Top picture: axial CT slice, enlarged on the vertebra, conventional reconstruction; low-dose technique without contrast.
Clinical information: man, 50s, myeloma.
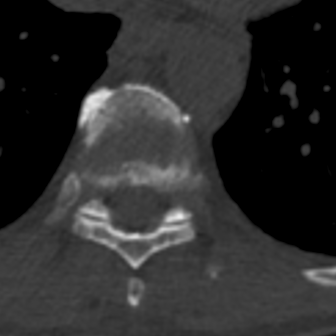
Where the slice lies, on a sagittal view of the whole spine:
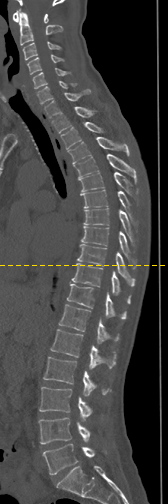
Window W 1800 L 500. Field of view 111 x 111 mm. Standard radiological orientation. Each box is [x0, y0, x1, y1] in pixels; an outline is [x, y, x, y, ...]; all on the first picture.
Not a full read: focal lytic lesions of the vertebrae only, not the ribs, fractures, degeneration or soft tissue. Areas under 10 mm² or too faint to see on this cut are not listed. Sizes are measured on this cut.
The slice cuts parts of T8, T9 and T10.
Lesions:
No lytic lesion was outlined on this cut.